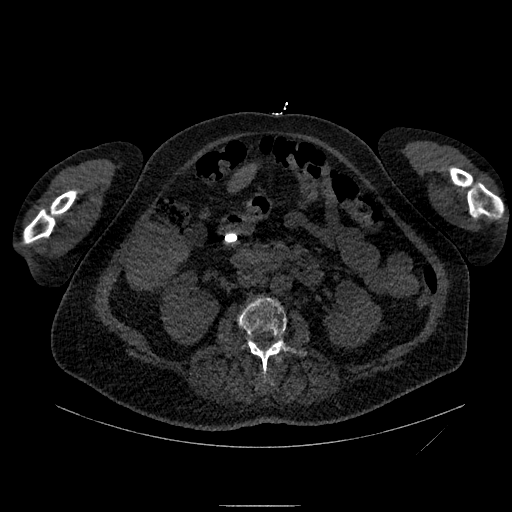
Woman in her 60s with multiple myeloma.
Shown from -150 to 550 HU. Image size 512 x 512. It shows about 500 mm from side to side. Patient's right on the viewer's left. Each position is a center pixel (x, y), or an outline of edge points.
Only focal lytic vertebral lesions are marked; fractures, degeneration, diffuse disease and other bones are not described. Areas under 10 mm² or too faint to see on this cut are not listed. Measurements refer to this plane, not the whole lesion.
Transverse CT image of the body, standard (polyenergetic) image; non-contrast, dual-layer spectral CT.
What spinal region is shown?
Region: lumbar spine.
This is L2.
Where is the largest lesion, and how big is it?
Osteolytic lesion, 22 mm, seen as 3 separate areas, of which the first was measured, center (278, 317), center (262, 331) and center (249, 319); attenuation near 20 HU.